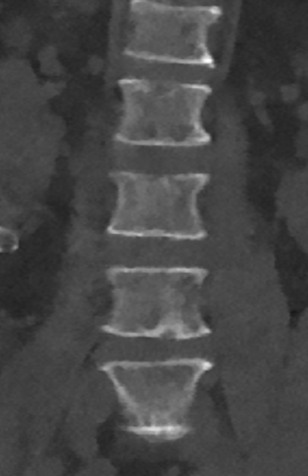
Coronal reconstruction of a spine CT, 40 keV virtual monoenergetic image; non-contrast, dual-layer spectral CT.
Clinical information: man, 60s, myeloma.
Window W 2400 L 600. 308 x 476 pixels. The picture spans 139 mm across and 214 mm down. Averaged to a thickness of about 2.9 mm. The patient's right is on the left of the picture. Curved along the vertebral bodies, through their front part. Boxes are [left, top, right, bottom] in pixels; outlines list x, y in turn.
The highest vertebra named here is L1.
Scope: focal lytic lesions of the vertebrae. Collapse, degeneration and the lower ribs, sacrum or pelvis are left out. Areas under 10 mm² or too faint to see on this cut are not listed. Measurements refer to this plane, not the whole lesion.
Levels shown: L1 to L5.
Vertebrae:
L1: [125, 0, 220, 67]
L2: [116, 79, 211, 145]
L3: [108, 171, 207, 238]
L4: [102, 267, 208, 337]
L5: [102, 359, 211, 432]
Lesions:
- Focal osteolytic lesion, 8 x 6 mm, at [181, 22, 195, 37].
- Focal osteolytic lesion, 7 x 5 mm, at [141, 125, 156, 136].
- Focal osteolytic lesion, 10 x 6 mm, at [169, 128, 190, 141].
- Focal osteolytic lesion, 10 x 5 mm, at [177, 187, 191, 207].
- Focal osteolytic lesion, 14 x 9 mm, outline [187, 277, 193, 277, 193, 281, 184, 286, 194, 292, 190, 301, 191, 307, 184, 306, 185, 296, 182, 292, 175, 291, 175, 288, 180, 286, 181, 280].
- Focal osteolytic lesion, 14 x 6 mm, at [162, 366, 191, 380].